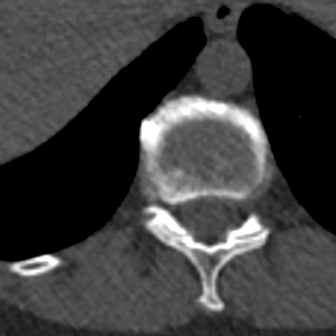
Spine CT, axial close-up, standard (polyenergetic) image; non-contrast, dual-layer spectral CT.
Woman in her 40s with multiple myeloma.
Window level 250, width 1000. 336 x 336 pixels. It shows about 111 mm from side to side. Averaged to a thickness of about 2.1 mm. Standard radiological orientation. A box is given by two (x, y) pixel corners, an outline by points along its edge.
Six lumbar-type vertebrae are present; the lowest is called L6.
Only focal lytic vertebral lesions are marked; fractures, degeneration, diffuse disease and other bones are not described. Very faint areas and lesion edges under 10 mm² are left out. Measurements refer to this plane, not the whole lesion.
Thoracic spine.
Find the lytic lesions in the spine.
No lytic lesion was outlined on this cut.